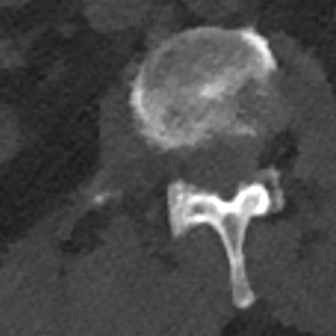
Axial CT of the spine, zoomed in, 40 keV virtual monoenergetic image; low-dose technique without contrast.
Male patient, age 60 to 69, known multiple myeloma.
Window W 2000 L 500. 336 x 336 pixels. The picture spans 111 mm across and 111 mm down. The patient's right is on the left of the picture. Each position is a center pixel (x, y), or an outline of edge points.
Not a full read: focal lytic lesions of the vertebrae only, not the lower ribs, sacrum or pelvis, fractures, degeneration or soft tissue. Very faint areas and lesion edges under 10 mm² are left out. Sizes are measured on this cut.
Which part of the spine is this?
The slice lies in the lumbar spine.
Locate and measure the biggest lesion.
No focal lytic lesion is marked on this image.